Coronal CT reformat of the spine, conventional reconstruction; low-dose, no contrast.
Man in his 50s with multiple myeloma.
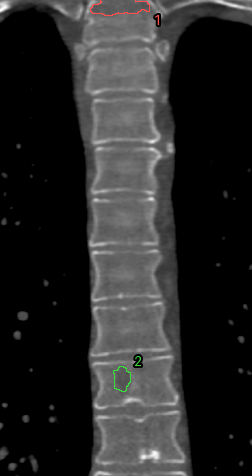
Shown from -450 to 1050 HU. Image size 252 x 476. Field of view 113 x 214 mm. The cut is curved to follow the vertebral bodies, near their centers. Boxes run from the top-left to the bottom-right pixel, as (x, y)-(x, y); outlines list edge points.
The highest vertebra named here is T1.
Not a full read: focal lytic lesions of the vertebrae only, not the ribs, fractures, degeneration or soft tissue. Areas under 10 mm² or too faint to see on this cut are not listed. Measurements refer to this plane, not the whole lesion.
The image shows T1 to T10.
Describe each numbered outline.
1. Focal lytic lesion, partly visible, at (91, 0)-(148, 14).
2. 11 mm focal lytic lesion, at (114, 367)-(129, 390).